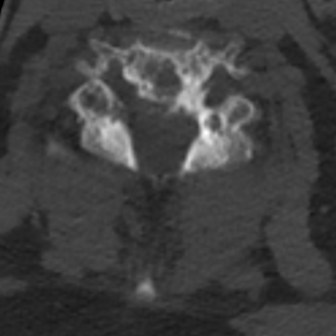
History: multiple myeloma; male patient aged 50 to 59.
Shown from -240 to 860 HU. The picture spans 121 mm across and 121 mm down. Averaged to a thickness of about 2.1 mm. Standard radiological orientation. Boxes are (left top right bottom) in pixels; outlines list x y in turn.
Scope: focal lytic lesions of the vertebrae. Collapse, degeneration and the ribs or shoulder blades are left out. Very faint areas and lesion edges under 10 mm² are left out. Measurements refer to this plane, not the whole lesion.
Axial CT slice, enlarged on the vertebra, 120 keV virtual monoenergetic image; low-dose, no contrast.
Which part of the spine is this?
The slice lies in the cervical spine.
Levels in the slice: C6 and C7.
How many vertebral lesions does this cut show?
Two focal osteolytic lesions.
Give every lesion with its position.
Focal osteolytic lesion, 1.4 x 0.9 cm, at (145 62 179 92).
Focal osteolytic lesion, 0.7 x 0.4 cm, at (85 93 103 106).